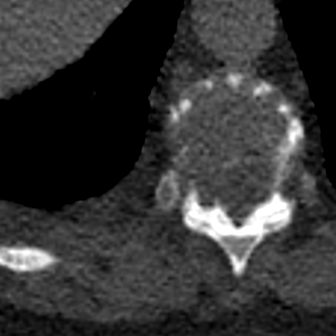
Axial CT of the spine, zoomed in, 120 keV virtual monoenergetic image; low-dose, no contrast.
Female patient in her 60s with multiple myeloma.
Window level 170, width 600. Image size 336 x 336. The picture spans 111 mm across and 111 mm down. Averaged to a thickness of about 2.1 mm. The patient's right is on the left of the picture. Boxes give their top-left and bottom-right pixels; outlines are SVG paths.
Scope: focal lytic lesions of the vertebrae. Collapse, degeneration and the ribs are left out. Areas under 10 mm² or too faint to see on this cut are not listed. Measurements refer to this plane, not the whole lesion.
Region: thoracic spine.
Levels in the slice: T10 and T11.
The vertebra's cross-section is at x1=171 y1=76 x2=303 y2=217.
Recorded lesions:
| Label | Size on this cut | Position |
|---|---|---|
| focal osteolytic lesion | 37 x 25 mm | outline M219 79L230 87L248 82L254 96H278L276 111L288 123L277 143L276 135L265 129L252 152L224 150L222 144L216 154L203 149L195 157L190 146L180 142L178 122L191 109V101Z |